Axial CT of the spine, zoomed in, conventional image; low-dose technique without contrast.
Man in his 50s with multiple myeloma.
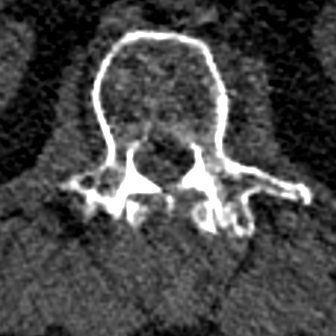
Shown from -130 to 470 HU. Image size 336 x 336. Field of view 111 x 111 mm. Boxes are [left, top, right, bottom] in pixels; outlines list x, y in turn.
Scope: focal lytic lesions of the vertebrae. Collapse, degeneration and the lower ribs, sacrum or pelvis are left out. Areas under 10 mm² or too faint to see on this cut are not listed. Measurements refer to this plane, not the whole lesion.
The slice lies in the lumbar spine.
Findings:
[{"label": "osteolytic lesion", "size": "2.3 x 1.6 cm", "location": "[100, 54, 150, 121]"}]